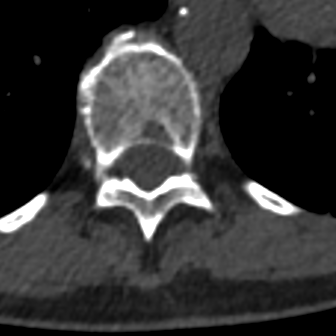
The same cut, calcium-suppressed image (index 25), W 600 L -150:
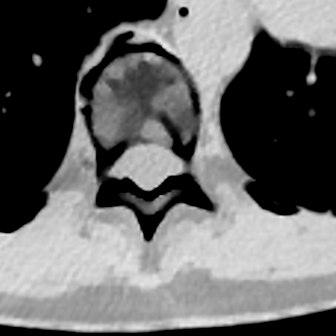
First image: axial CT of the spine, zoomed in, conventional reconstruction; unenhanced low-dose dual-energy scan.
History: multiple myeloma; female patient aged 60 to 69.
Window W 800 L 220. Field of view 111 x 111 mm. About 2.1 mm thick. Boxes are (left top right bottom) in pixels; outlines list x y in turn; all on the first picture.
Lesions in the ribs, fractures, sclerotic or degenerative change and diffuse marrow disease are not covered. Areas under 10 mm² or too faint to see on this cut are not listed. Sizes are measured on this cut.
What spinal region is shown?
Region: thoracic spine.
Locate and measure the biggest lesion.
10 x 6 mm focal osteolytic lesion, at (142 120 169 142).
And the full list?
5 x 3 mm focal osteolytic lesion, at (141 52 154 60).
10 x 6 mm focal osteolytic lesion, at (142 120 169 142).